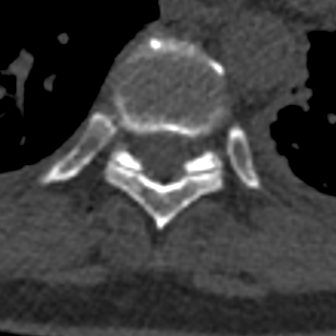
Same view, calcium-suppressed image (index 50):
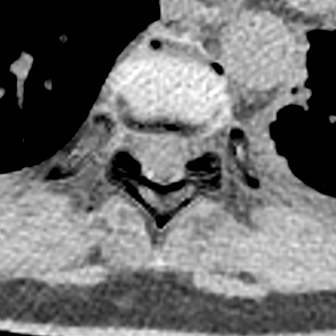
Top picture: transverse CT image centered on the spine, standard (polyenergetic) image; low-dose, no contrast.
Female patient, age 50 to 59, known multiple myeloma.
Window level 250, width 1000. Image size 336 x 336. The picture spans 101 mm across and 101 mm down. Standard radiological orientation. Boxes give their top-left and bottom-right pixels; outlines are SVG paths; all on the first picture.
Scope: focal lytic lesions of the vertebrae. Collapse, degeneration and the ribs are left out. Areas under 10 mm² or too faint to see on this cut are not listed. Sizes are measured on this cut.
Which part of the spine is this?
Region: thoracic spine.
Vertebra: x1=105 y1=103 x2=220 y2=227.
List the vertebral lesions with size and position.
No lytic lesion is recorded on this cut.